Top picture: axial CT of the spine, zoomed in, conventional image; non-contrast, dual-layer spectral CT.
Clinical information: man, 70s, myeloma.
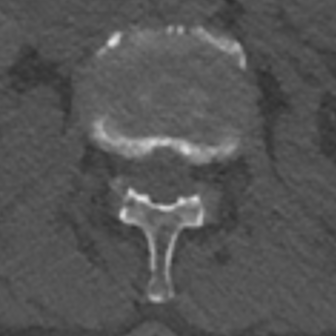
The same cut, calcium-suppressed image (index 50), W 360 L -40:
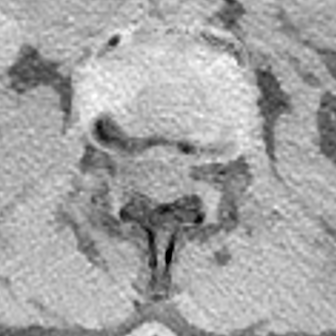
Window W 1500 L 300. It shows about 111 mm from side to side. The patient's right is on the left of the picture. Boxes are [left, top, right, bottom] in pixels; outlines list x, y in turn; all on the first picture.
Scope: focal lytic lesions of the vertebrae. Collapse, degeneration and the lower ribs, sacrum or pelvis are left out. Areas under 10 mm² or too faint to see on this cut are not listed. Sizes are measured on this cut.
Lumbar spine.
The slice cuts parts of L1 and L2.
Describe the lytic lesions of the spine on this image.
No focal lytic lesion is marked on this image.